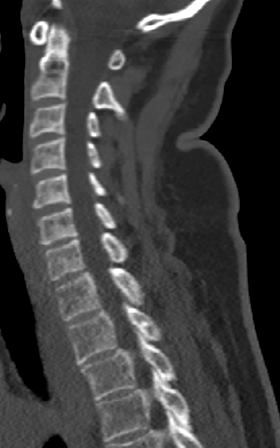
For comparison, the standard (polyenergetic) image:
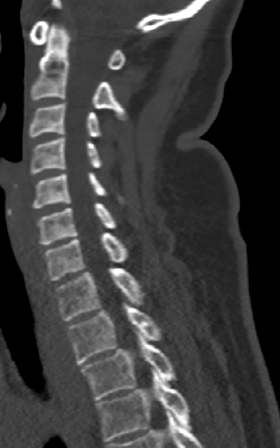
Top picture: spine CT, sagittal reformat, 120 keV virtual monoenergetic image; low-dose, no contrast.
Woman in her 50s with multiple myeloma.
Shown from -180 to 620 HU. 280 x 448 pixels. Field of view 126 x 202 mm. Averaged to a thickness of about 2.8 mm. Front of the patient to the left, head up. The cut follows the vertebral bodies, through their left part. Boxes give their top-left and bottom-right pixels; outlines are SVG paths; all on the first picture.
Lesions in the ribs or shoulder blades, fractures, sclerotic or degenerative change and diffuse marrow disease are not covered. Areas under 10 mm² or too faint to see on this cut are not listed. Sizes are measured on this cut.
Vertebrae in view: C1 to T5.
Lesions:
5 mm focal osteolytic lesion, at x1=49 y1=62 x2=59 y2=70.
In all, one focal osteolytic lesion on this image.